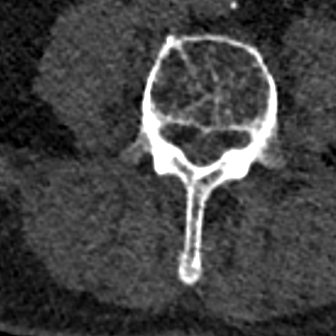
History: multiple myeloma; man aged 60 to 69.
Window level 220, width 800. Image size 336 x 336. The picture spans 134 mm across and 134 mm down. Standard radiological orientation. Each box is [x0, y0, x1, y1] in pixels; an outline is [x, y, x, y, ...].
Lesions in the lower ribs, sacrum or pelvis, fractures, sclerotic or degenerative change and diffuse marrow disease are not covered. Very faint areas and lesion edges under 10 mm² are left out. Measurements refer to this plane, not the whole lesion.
Spine CT, axial close-up, standard (polyenergetic) image; low-dose, no contrast.
Lumbar spine.
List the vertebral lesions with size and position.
26 x 18 mm osteolytic lesion, seen as 6 separate areas, of which the first was measured, outline [173, 50, 178, 53, 186, 66, 185, 71, 178, 79, 186, 83, 189, 93, 198, 92, 200, 97, 185, 107, 178, 107, 175, 101, 166, 112, 163, 112, 162, 104, 153, 97, 152, 90, 156, 84, 162, 82, 162, 61], [226, 67, 266, 122], [213, 43, 252, 78], [188, 40, 210, 65], [196, 101, 213, 125] and [200, 69, 215, 93].
Summary: one osteolytic lesion.